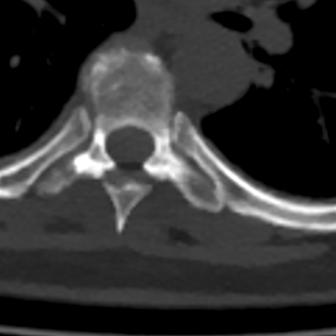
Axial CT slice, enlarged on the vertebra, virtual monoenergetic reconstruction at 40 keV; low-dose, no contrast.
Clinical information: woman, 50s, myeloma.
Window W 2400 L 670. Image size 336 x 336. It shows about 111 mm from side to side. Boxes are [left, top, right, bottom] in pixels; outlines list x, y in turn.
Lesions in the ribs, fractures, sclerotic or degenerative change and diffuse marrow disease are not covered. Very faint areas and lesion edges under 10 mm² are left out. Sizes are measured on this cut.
The slice lies in the thoracic spine.
Vertebra: [38, 68, 221, 211].
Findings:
No lytic lesion was outlined on this cut.